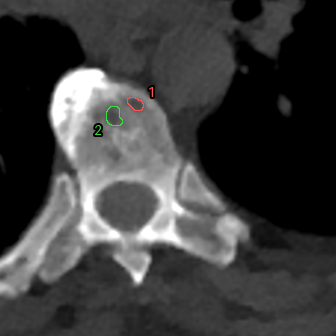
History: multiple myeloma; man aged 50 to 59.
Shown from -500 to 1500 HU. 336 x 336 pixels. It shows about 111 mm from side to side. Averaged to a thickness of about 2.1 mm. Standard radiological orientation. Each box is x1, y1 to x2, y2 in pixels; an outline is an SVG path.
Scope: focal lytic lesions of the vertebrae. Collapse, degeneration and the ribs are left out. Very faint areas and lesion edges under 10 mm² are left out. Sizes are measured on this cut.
Spine CT, axial close-up, monoenergetic 40 keV image; unenhanced low-dose dual-energy scan.
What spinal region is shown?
Thoracic spine.
Vertebra: x1=39 y1=69 x2=236 y2=281.
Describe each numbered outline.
1. Focal lytic lesion, 5 mm, at x1=128 y1=98 x2=142 y2=109.
2. Focal lytic lesion, 6 mm, at x1=107 y1=107 x2=121 y2=124.